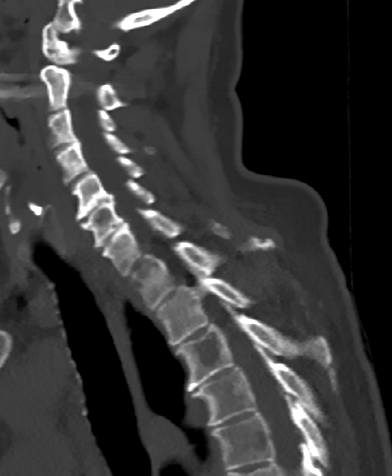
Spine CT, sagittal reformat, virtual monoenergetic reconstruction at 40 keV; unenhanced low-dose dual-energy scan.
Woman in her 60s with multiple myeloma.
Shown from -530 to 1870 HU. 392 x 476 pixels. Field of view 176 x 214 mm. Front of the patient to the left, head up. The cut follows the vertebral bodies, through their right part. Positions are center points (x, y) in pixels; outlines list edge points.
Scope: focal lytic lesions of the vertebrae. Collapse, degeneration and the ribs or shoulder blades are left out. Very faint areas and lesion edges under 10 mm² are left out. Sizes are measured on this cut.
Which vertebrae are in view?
Levels shown: C1 to T6.
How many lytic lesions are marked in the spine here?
Three lytic lesions.
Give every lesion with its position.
7 mm lytic lesion, at center (103, 216).
14 mm lytic lesion, at center (206, 349).
6 mm lytic lesion, at center (260, 438).